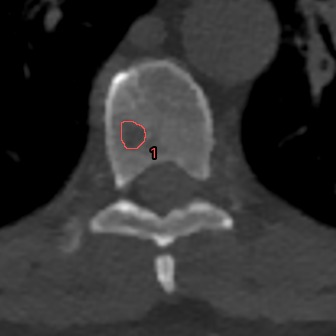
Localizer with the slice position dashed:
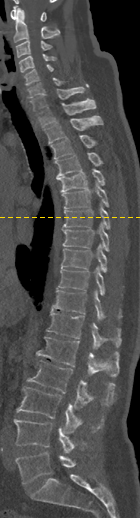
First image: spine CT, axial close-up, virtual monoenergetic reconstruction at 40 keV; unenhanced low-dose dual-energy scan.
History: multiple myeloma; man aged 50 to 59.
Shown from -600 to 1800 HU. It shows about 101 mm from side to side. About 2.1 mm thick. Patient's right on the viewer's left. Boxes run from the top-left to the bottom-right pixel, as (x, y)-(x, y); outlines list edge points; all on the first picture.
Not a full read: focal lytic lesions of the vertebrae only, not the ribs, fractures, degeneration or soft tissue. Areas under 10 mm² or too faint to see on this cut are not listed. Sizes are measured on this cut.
Levels in the slice: T6 and T7.
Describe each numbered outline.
1. 0.8 x 0.7 cm focal osteolytic lesion, at (122, 122)-(144, 147).